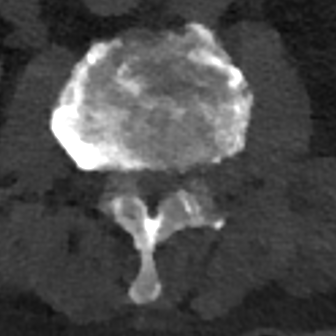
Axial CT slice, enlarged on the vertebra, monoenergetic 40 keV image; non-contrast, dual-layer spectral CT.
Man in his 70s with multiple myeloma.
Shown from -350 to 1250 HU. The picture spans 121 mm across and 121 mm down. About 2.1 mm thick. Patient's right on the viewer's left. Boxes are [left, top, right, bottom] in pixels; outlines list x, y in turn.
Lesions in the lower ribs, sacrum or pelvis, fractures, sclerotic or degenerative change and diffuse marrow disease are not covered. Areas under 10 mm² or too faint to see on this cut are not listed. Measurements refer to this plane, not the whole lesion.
Region: lumbar spine.
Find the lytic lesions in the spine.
No lytic lesion is recorded on this cut.